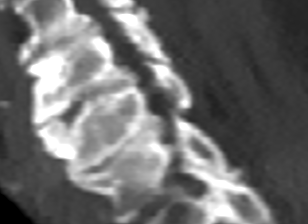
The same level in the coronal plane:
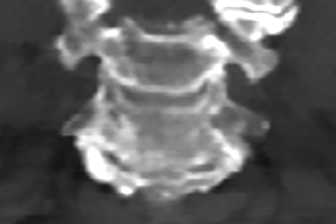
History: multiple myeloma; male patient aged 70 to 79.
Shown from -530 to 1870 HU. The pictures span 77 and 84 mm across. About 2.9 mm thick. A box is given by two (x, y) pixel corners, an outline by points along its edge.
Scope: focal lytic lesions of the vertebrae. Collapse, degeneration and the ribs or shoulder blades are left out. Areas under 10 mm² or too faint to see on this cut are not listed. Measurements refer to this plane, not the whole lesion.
Two enlarged CT reformats of a vertebra, sagittal then coronal, virtual monoenergetic reconstruction at 40 keV; low-dose technique without contrast.
Cervical and thoracic spine.
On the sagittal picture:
| Finding | Size | Location |
|---|---|---|
| focal lytic lesion | partly shown | outline (175, 203) (186, 208) (182, 223) (163, 223) |
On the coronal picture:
| Finding | Size | Location |
|---|---|---|
| focal lytic lesion | 14 by 5 mm | outline (156, 44) (166, 47) (170, 56) (176, 50) (173, 45) (177, 45) (177, 51) (186, 50) (193, 59) (179, 63) (137, 61) (138, 57) (150, 56) (151, 48) |